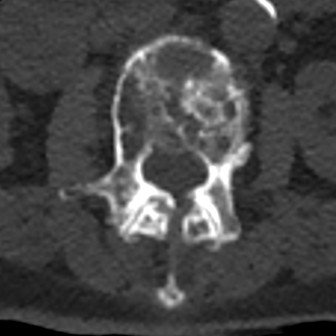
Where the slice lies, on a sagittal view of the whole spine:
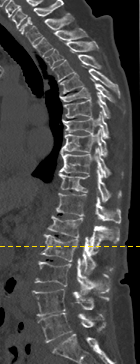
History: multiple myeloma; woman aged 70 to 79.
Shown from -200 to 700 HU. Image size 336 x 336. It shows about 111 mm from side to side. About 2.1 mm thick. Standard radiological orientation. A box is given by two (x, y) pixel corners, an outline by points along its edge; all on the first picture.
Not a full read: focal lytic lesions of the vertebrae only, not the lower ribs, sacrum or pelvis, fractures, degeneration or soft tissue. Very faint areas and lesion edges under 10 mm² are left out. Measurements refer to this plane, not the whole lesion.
Top picture: transverse CT image centered on the spine, monoenergetic 80 keV image; low-dose technique without contrast.
The slice cuts parts of L1 and L2.
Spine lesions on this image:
| Finding | Size | Location |
|---|---|---|
| osteolytic lesion | 2.7 x 0.9 cm | (117, 77)-(145, 159) |
| osteolytic lesion | 1.9 x 1.2 cm | seen as 4 separate areas, of which the first was measured, (155, 45)-(212, 82), outline (175, 95) (178, 97) (181, 111) (187, 116) (192, 116) (201, 126) (196, 132) (195, 141) (189, 141) (185, 126) (167, 113) (164, 103), (217, 137)-(228, 150) and (223, 101)-(234, 115) |